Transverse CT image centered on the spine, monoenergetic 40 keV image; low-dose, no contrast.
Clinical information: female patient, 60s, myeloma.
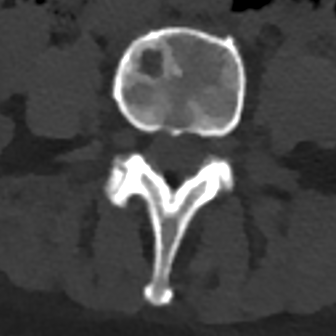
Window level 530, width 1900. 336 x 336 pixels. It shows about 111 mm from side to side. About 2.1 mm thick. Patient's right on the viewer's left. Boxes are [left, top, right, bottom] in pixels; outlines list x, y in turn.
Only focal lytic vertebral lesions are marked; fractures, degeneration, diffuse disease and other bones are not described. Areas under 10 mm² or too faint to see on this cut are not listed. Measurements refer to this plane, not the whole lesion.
Region: lumbar spine.
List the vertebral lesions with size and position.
10 by 8 mm lytic lesion, outline [147, 48, 159, 51, 163, 56, 161, 64, 163, 69, 154, 77, 140, 70, 140, 57].
Total: one lytic lesion.